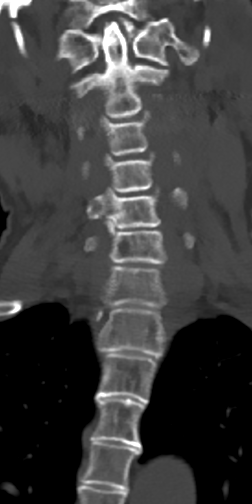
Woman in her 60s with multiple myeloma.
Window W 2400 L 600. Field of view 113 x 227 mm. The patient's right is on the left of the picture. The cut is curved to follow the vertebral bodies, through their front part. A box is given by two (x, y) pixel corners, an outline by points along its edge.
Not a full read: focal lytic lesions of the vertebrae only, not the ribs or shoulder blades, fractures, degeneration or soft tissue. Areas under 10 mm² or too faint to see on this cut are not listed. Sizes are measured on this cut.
Coronal reconstruction of a spine CT, 40 keV virtual monoenergetic image; non-contrast, dual-layer spectral CT.
The image shows C1 to T5.
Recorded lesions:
- Focal lytic lesion, 6 x 4 mm, at (116, 78)-(125, 91).
- Focal lytic lesion, 9 x 6 mm, at (119, 238)-(132, 255).
- Focal lytic lesion, 11 x 4 mm, at (146, 320)-(156, 344).
- Focal lytic lesion, 13 x 7 mm, at (125, 361)-(140, 390).
- Focal lytic lesion, 7 x 5 mm, at (117, 408)-(130, 419).
- Focal lytic lesion, 12 x 6 mm, at (98, 449)-(110, 475).